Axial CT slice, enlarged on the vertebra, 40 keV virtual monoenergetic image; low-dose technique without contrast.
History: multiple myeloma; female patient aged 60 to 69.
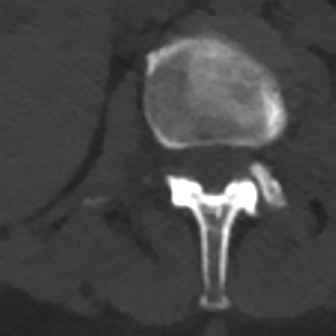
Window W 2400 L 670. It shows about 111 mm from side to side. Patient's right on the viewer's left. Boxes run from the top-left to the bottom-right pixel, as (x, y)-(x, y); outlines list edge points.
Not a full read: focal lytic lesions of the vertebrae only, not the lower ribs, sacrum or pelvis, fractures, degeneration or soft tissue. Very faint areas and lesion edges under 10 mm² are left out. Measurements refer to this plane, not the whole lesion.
Region: lumbar spine.
Levels in the slice: L2 and L3.
Recorded lesions:
No lytic lesion was outlined on this cut.